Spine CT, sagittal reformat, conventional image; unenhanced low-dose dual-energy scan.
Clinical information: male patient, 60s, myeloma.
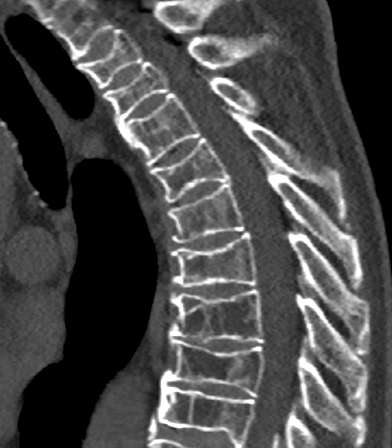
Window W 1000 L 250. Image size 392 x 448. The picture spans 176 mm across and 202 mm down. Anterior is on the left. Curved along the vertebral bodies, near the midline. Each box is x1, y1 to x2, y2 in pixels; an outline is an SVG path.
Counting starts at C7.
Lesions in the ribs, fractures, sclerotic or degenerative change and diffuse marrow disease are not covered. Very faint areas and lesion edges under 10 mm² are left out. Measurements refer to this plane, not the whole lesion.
Levels shown: C7 to T11.
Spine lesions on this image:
| Finding | Size | Location |
|---|---|---|
| focal osteolytic lesion | partly shown | x1=46 y1=0 x2=52 y2=8 |
| focal osteolytic lesion | 0.6 x 0.5 cm | x1=72 y1=10 x2=84 y2=22 |
| focal osteolytic lesion | 0.5 x 0.4 cm | x1=92 y1=12 x2=101 y2=21 |
| focal osteolytic lesion | 0.5 x 0.3 cm | x1=97 y1=69 x2=108 y2=75 |
| focal osteolytic lesion | 0.6 x 0.4 cm | x1=118 y1=97 x2=127 y2=109 |
| focal osteolytic lesion | 1.3 x 1.0 cm | outline M151 119L156 121V125L151 126L147 132L141 134H150L158 140L152 147L142 141L136 130L137 128L143 129L144 123Z |
| focal osteolytic lesion | 0.8 x 0.5 cm | x1=172 y1=110 x2=187 y2=122 |
| focal osteolytic lesion | 1.4 x 0.8 cm | x1=168 y1=164 x2=194 y2=190 |
| focal osteolytic lesion | 0.5 x 0.5 cm | x1=194 y1=219 x2=204 y2=229 |
| focal osteolytic lesion | 0.7 x 0.4 cm | x1=227 y1=210 x2=236 y2=224 |
| focal osteolytic lesion | 1.4 x 0.9 cm | in 2 parts (size of the first), x1=185 y1=256 x2=214 y2=275 and x1=222 y1=250 x2=234 y2=262 |
| focal osteolytic lesion | 3.3 x 1.6 cm | outline M243 300H247L249 306L245 321L253 320L256 327L254 334L241 335L226 331L216 334L207 319L201 329L194 333L184 330L187 324L185 320L196 310L215 308L221 311L223 303Z |
| focal osteolytic lesion | 2.4 x 1.1 cm | in 2 parts (size of the first), x1=183 y1=348 x2=230 y2=378 and x1=242 y1=353 x2=258 y2=378 |
| focal osteolytic lesion | 1.5 x 1.2 cm | in 2 parts (size of the first), x1=194 y1=399 x2=221 y2=425 and x1=175 y1=395 x2=188 y2=422 |
| focal osteolytic lesion | 1.4 x 0.6 cm | x1=236 y1=405 x2=249 y2=433 |